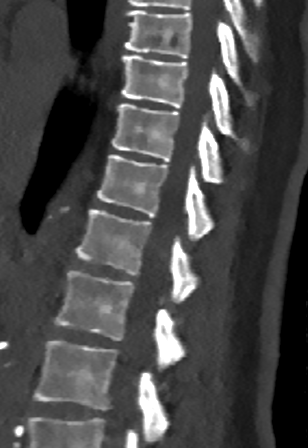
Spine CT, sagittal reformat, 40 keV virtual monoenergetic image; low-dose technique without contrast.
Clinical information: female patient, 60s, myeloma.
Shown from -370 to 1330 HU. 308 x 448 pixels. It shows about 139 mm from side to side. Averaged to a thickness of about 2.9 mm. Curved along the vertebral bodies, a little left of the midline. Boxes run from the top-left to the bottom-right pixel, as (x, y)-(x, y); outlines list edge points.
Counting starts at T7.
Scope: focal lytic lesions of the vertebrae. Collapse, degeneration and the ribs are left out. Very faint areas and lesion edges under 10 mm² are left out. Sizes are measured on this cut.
The image shows T7 to L3.
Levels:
T7: (130, 0)-(253, 54); T8: (126, 11)-(237, 81); T9: (121, 56)-(231, 133); T10: (113, 104)-(222, 182); T11: (97, 155)-(211, 237); T12: (76, 209)-(196, 301); L1: (56, 272)-(183, 369); L2: (34, 341)-(166, 439); L3: (28, 418)-(138, 447)
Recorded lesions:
- Lytic lesion, 5 by 4 mm, at (151, 37)-(159, 45).